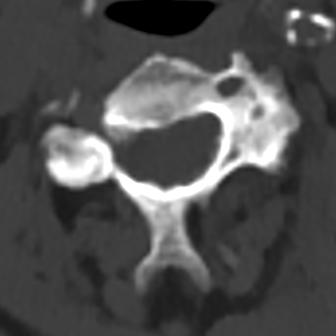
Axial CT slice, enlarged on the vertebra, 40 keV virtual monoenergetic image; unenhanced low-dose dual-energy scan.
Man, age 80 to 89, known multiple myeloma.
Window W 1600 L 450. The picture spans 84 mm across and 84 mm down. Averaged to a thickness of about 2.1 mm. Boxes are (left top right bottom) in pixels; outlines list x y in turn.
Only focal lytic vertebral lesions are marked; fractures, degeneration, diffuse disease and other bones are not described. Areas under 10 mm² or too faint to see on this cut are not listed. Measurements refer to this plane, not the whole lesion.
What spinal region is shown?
Region: cervical spine.
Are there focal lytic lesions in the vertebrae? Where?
No focal lytic lesion is marked on this image.